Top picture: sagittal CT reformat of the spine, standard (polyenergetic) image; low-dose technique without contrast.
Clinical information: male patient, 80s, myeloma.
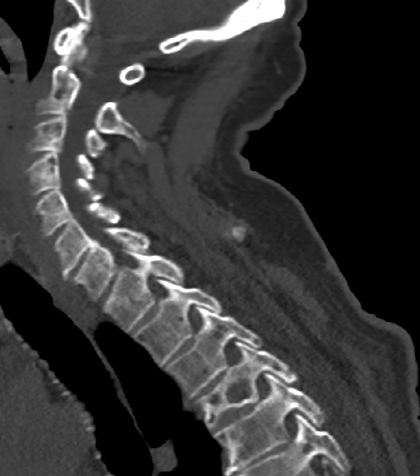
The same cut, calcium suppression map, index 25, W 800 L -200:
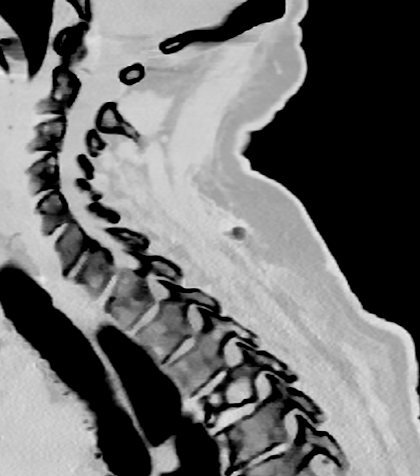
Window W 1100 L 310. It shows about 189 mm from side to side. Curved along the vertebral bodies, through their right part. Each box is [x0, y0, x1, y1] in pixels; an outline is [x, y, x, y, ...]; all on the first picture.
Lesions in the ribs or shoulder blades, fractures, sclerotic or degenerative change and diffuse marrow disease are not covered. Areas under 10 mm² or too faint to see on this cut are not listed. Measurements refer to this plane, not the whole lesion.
The image shows C1 to T7.
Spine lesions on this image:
4 x 4 mm osteolytic lesion, at [209, 395, 217, 403]. Osteolytic lesion, 13 x 9 mm, at [226, 379, 249, 402].
In all, two osteolytic lesions on this image. The largest measures 13 x 9 mm.